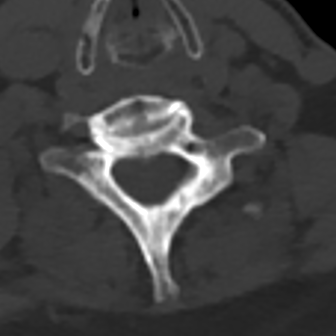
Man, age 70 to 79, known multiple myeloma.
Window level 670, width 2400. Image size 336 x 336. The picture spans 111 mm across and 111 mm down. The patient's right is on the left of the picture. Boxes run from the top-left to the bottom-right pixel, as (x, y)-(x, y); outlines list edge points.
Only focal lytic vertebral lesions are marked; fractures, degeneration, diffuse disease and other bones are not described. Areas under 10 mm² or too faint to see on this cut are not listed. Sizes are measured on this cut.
Spine CT, axial close-up, 40 keV virtual monoenergetic image; non-contrast, dual-layer spectral CT.
Cervical spine.
Vertebra: (41, 108)-(264, 296).
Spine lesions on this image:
Focal osteolytic lesion, 6 x 3 mm, at (130, 102)-(146, 112).